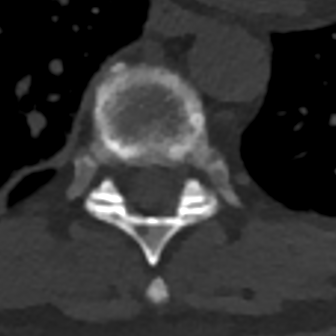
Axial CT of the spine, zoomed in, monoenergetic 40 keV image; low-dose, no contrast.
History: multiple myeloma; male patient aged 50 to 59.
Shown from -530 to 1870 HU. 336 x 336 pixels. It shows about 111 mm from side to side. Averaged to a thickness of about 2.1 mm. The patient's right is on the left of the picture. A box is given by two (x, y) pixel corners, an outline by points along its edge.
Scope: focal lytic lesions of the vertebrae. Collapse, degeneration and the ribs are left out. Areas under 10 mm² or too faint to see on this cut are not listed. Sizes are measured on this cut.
Region: thoracic spine.
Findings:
No lytic lesion is recorded on this cut.